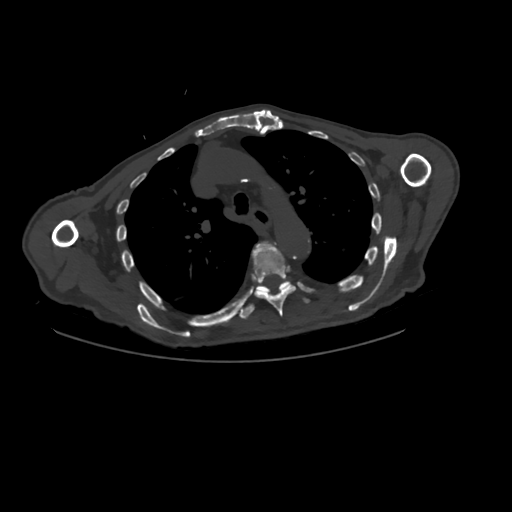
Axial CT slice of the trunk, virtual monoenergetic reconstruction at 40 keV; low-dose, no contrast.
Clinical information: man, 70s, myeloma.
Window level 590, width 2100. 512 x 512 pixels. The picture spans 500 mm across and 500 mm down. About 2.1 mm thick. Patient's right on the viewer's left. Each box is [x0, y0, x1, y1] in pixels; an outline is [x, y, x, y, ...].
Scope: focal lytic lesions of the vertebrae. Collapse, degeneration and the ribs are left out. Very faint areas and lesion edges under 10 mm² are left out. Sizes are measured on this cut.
The slice lies in the thoracic spine.
Spine lesions on this image:
No focal lytic lesion is marked on this image.